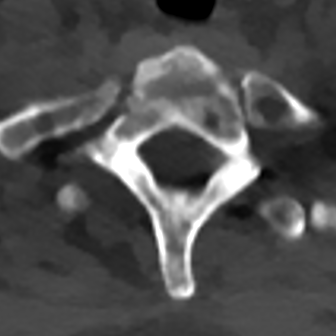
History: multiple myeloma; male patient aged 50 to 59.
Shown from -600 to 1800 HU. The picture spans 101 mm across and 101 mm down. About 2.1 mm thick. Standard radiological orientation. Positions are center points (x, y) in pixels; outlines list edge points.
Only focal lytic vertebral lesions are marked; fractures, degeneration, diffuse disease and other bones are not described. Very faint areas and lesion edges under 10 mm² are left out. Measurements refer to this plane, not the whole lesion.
Spine CT, axial close-up, monoenergetic 40 keV image; non-contrast, dual-layer spectral CT.
Region: cervical and thoracic spine.
Spine lesions on this image:
0.6 x 0.4 cm focal osteolytic lesion, at center (211, 120).
Summary: one focal osteolytic lesion.